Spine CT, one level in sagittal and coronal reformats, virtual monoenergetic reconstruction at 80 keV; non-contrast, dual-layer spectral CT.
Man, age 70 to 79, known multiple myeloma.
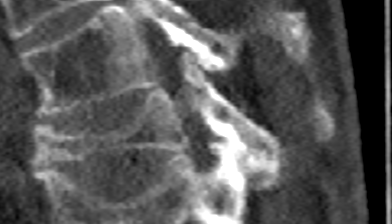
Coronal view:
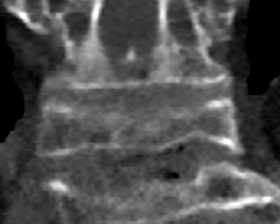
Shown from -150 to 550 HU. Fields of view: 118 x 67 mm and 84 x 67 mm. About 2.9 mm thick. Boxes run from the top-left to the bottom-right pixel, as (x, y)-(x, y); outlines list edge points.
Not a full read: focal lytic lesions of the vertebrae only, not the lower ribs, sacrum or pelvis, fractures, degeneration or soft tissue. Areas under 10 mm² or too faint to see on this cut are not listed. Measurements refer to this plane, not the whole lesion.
The pictures show the thoracic and lumbar spine.
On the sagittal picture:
| Label | Size on this cut | Position |
|---|---|---|
| osteolytic lesion | partly visible | (12, 0)-(52, 18) |
| osteolytic lesion | 5 mm | (55, 71)-(70, 87) |
| osteolytic lesion | 9 mm | (127, 126)-(155, 141) |
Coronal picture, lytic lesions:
| Label | Size on this cut | Position |
|---|---|---|
| osteolytic lesion | 8 mm | (66, 13)-(87, 36) |
| osteolytic lesion | partly visible | (170, 0)-(195, 46) |
| osteolytic lesion | 8 mm | (46, 123)-(64, 146) |
| osteolytic lesion | 8 mm | (88, 127)-(111, 142) |
| osteolytic lesion | 10 mm | (206, 175)-(240, 198) |
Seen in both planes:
Sagittal (127, 126)-(155, 141) matches coronal (88, 127)-(111, 142); AP 8 mm, transverse 7 mm, craniocaudal 5 mm.